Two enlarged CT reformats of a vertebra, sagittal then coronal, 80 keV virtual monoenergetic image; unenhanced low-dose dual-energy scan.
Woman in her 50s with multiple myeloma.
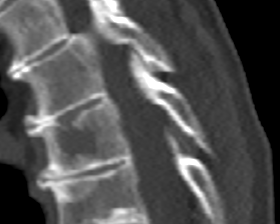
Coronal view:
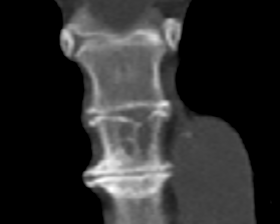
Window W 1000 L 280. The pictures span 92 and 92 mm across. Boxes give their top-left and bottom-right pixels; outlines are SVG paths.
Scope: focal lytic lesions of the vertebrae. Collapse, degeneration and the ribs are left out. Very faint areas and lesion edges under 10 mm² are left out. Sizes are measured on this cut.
The pictures show the thoracic spine.
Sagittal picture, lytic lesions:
- Osteolytic lesion, 15 x 12 mm, at x1=57 y1=123 x2=98 y2=160.
- Osteolytic lesion, 9 x 6 mm, outline M90 198L92 205L86 208L83 217L77 222L72 216L69 204L78 201L85 202Z.
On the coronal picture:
- Osteolytic lesion, 12 x 5 mm, seen as 2 separate areas, of which the first was measured, x1=136 y1=118 x2=150 y2=155 and x1=119 y1=124 x2=132 y2=153.